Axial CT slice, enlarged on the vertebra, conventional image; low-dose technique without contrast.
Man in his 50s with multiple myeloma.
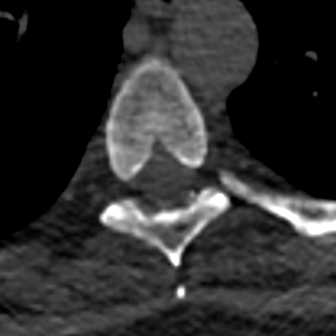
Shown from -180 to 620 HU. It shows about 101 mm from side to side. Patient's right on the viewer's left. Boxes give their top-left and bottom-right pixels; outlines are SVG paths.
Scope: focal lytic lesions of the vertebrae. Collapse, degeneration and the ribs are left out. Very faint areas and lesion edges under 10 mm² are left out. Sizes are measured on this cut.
Thoracic spine.
Level: T5.
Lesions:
5 x 4 mm osteolytic lesion, at x1=152 y1=142 x2=164 y2=154.
In all, one osteolytic lesion on this image.